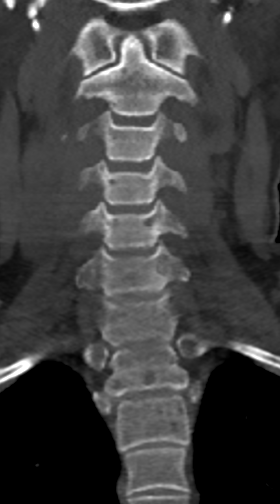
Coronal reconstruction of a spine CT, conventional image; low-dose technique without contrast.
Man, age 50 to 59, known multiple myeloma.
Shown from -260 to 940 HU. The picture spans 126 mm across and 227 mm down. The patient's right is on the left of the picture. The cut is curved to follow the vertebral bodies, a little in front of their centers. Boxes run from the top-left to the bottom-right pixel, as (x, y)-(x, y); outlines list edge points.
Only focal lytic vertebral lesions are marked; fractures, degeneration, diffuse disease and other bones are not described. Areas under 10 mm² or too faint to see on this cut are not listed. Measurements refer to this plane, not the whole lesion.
The image shows C1 to T4.
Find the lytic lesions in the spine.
[{"label": "lytic lesion", "size": "5 by 3 mm", "location": "(144, 218)-(153, 226)"},
{"label": "lytic lesion", "size": "6 by 5 mm", "location": "(144, 372)-(154, 383)"},
{"label": "lytic lesion", "size": "5 by 3 mm", "location": "(171, 422)-(177, 431)"}]